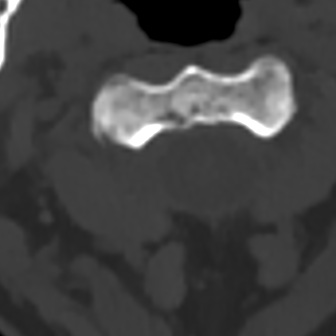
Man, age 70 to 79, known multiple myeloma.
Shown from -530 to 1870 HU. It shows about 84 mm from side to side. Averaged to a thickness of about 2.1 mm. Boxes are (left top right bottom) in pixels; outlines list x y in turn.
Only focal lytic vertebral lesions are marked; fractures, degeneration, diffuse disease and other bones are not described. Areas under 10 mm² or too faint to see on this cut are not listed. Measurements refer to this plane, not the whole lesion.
Spine CT, axial close-up, virtual monoenergetic reconstruction at 40 keV; low-dose technique without contrast.
The slice passes through C2.
C2 lies at (94 58 292 147).
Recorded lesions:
No lytic lesion is recorded on this cut.